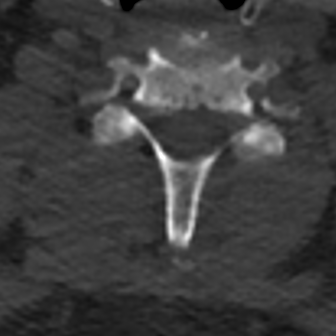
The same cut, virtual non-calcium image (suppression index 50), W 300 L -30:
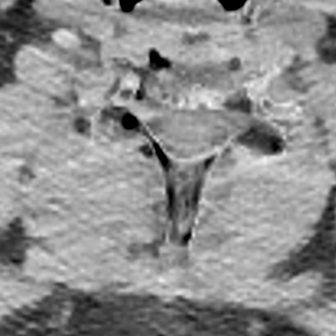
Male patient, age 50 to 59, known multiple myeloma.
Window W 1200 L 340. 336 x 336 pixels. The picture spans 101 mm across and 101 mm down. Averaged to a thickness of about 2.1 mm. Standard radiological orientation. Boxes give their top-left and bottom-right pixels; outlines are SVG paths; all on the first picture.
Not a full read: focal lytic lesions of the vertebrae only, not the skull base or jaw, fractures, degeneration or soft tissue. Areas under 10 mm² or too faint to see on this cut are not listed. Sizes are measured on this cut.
First image: axial CT slice, enlarged on the vertebra, conventional image; low-dose technique without contrast.
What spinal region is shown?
Cervical spine.
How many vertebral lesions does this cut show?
No lytic lesion is recorded on this cut.